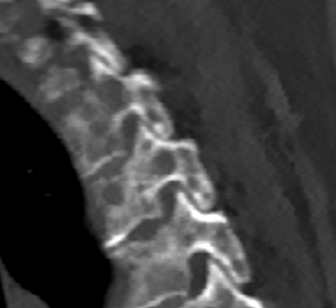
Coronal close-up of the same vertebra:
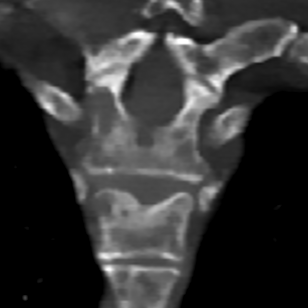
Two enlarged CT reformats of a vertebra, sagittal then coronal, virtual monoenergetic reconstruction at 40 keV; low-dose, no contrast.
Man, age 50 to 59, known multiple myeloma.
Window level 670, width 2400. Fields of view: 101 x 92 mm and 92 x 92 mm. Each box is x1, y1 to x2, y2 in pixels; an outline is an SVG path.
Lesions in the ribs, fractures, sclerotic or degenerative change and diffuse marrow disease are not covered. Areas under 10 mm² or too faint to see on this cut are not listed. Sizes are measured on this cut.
Region: thoracic spine.
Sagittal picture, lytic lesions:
Focal osteolytic lesion, partly shown, in 3 parts, outline M14 0H36L42 13L69 28V42L73 47L54 52L46 45L47 40L39 34L24 38L10 31L4 19L0 17V3H10Z, outline M0 42L5 46L14 47L17 58L21 61L52 62V65L43 70L40 78L34 81L35 87L41 91L37 99L43 105H31L0 75Z and x1=75 y1=15 x2=101 y2=32. Focal osteolytic lesion, 18 x 9 mm, outline M109 79L121 82V98L124 102L106 122L107 135L99 136L90 125L103 113L102 107L106 108L108 105L99 100L96 90L103 81Z. 7 x 6 mm focal osteolytic lesion, at x1=103 y1=183 x2=121 y2=204.
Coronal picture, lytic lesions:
Focal osteolytic lesion, 6 x 4 mm, at x1=197 y1=57 x2=214 y2=72. 17 x 8 mm focal osteolytic lesion, at x1=89 y1=93 x2=117 y2=148. Focal osteolytic lesion, 5 x 4 mm, at x1=177 y1=142 x2=192 y2=156. Focal osteolytic lesion, 18 x 7 mm, in 2 parts (size of the first), outline M170 216L181 219L173 224L176 230L175 239L165 240L157 246L137 248L128 243L129 235L139 240L149 238L155 233L153 228L166 224Z and x1=98 y1=193 x2=110 y2=215. Focal osteolytic lesion, 7 x 4 mm, at x1=138 y1=276 x2=156 y2=296.
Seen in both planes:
The lesion at x1=90 y1=79 x2=124 y2=136 (sagittal) is the one at x1=89 y1=93 x2=117 y2=148 (coronal): 10 mm front to back, 8 mm side to side, 17 mm tall.